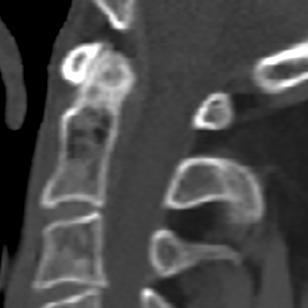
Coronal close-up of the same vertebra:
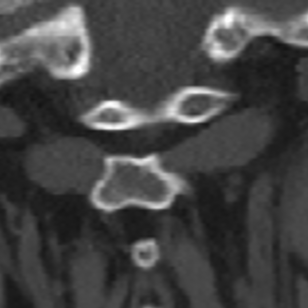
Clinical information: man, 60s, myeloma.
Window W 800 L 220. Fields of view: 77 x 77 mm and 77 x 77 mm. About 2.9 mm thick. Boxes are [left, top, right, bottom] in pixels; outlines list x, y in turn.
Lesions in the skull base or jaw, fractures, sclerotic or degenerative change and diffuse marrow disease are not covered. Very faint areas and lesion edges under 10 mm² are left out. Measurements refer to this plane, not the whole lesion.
Sagittal and coronal CT close-ups of one vertebra, virtual monoenergetic reconstruction at 120 keV; non-contrast, dual-layer spectral CT.
The pictures show the cervical spine.
Centered on C2. Also in view: C1, C3 and C4.
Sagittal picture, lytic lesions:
Focal lytic lesion, 0.6 x 0.5 cm, at [182, 168, 207, 189].
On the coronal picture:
1.3 x 0.6 cm focal lytic lesion, at [116, 166, 162, 196].
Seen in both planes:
The lesion at [182, 168, 207, 189] (sagittal) is the one at [116, 166, 162, 196] (coronal): 6 mm front to back, 12 mm side to side, 8 mm tall.